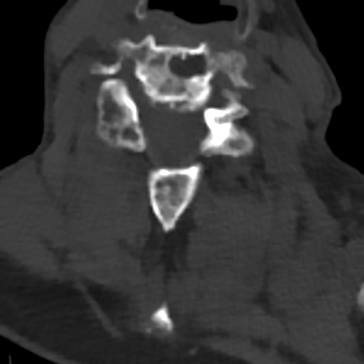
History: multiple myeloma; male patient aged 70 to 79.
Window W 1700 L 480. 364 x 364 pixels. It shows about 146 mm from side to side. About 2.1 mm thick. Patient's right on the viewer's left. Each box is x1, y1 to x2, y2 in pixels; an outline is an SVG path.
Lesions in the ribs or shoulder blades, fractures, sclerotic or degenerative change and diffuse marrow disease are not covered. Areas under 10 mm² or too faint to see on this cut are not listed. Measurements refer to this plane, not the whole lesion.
Axial CT slice, enlarged on the vertebra, monoenergetic 40 keV image; low-dose, no contrast.
Region: cervical and thoracic spine.
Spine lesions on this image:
Focal osteolytic lesion, 5 by 3 mm, at x1=151 y1=57 x2=162 y2=63. Focal osteolytic lesion, 16 by 9 mm, at x1=168 y1=55 x2=206 y2=78. 7 by 5 mm focal osteolytic lesion, at x1=104 y1=100 x2=118 y2=117.
In all, three focal osteolytic lesions on this image. The largest measures 16 by 9 mm.